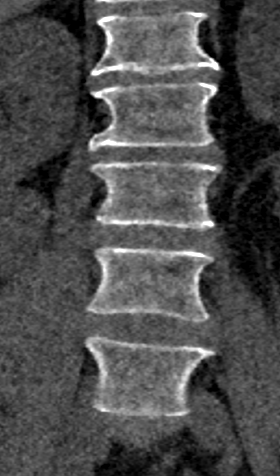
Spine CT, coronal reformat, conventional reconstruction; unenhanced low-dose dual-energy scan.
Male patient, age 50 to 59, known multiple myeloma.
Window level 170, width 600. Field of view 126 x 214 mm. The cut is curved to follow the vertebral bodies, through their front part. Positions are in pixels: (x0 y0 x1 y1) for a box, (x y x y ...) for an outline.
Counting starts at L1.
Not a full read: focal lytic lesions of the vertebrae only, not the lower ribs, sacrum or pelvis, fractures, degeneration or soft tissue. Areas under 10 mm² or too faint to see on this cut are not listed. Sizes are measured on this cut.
Vertebrae in view: L1 to L5.
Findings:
No lytic lesion is recorded on this cut.